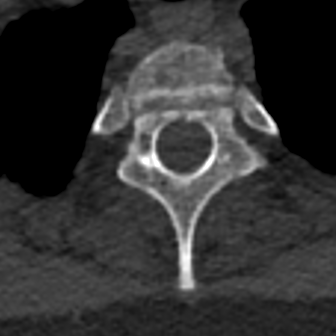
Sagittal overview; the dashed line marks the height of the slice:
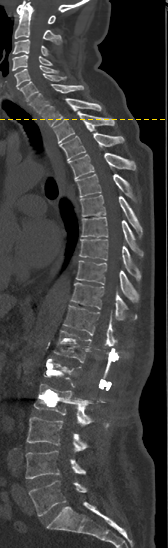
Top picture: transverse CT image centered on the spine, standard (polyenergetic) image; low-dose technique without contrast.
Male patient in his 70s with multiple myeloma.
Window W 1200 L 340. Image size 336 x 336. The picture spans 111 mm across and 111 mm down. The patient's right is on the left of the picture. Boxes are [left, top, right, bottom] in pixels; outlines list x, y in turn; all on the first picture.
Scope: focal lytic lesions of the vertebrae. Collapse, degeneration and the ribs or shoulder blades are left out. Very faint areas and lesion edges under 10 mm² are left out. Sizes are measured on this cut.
The slice cuts parts of T1 and T2.
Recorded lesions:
- 5 x 4 mm osteolytic lesion, at [155, 72, 166, 83].